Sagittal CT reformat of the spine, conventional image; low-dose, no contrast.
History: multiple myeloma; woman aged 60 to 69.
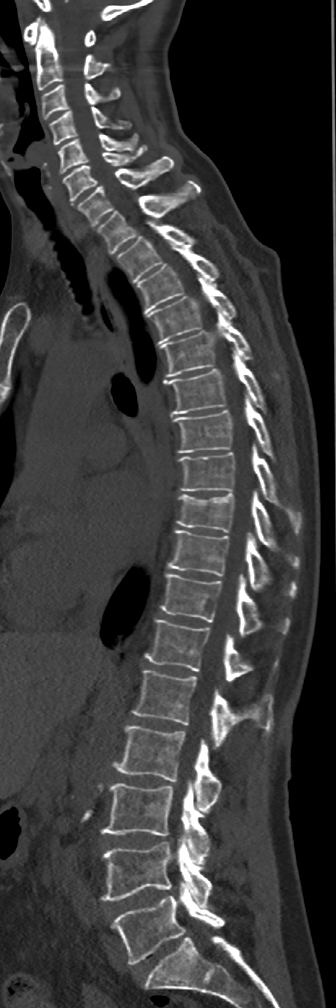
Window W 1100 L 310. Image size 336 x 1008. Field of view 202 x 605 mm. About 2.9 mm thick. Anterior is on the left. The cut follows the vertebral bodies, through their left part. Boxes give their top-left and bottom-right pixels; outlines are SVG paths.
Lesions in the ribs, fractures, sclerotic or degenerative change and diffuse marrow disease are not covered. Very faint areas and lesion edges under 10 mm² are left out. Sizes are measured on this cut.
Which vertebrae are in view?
The image shows C1 to L5.
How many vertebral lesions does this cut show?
13 focal lytic lesions.
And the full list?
- Focal lytic lesion, 5 x 2 mm, at x1=41 y1=57 x2=44 y2=64.
- Focal lytic lesion, 5 x 3 mm, at x1=65 y1=153 x2=69 y2=160.
- Focal lytic lesion, 7 x 4 mm, at x1=95 y1=193 x2=106 y2=199.
- Focal lytic lesion, 5 x 4 mm, at x1=107 y1=222 x2=114 y2=229.
- Focal lytic lesion, 4 x 3 mm, at x1=133 y1=258 x2=138 y2=263.
- Focal lytic lesion, 7 x 3 mm, at x1=150 y1=293 x2=154 y2=304.
- Focal lytic lesion, 8 x 5 mm, at x1=164 y1=324 x2=171 y2=336.
- Focal lytic lesion, 6 x 5 mm, at x1=169 y1=345 x2=178 y2=352.
- Focal lytic lesion, 6 x 5 mm, at x1=189 y1=462 x2=196 y2=470.
- Focal lytic lesion, 9 x 6 mm, at x1=205 y1=599 x2=214 y2=613; mean about 60 HU.
- Focal lytic lesion, 4 x 3 mm, at x1=124 y1=802 x2=129 y2=807.
- Focal lytic lesion, 9 x 6 mm, seen as 3 separate areas, of which the first was measured, x1=142 y1=795 x2=155 y2=804, x1=142 y1=818 x2=154 y2=828 and x1=138 y1=808 x2=144 y2=814.
- Focal lytic lesion, 18 x 6 mm, at x1=116 y1=861 x2=143 y2=875; mean about 60 HU.